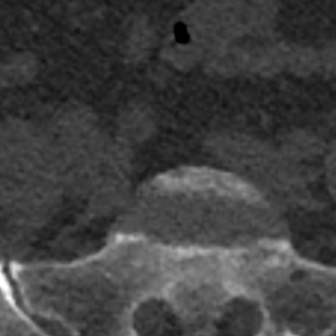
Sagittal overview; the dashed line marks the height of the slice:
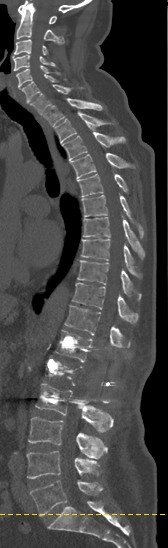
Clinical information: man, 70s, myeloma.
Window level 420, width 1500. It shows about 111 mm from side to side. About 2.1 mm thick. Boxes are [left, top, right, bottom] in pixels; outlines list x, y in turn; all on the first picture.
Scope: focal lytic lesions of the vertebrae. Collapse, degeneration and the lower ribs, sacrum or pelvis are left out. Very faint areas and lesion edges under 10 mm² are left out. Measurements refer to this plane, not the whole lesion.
First image: transverse CT image centered on the spine, conventional image; non-contrast, dual-layer spectral CT.
The slice passes through L5.
L5 lies at [157, 167, 257, 198].
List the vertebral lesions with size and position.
No lytic lesion is recorded on this cut.